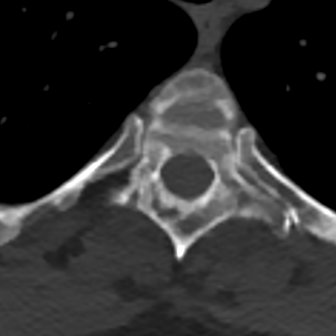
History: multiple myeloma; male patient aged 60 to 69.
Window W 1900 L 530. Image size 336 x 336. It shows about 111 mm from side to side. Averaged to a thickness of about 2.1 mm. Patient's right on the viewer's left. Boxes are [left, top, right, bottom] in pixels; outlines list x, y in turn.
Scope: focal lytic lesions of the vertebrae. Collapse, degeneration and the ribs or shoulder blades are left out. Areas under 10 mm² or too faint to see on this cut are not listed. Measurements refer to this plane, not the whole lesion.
Transverse CT image centered on the spine, monoenergetic 40 keV image; unenhanced low-dose dual-energy scan.
The slice lies in the thoracic spine.
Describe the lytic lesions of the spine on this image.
No lytic lesion was outlined on this cut.